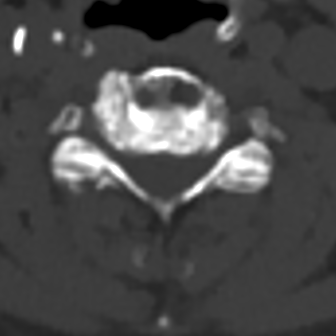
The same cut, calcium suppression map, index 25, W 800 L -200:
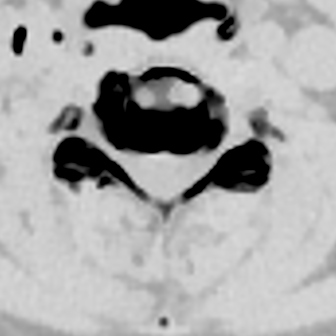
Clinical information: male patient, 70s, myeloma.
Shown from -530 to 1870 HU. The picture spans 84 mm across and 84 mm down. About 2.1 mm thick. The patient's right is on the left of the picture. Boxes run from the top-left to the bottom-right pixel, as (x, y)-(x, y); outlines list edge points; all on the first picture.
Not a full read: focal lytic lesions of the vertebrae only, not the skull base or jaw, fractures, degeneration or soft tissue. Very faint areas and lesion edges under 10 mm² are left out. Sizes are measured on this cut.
Top picture: axial CT of the spine, zoomed in, 40 keV virtual monoenergetic image; unenhanced low-dose dual-energy scan.
Region: cervical spine.
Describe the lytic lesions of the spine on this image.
Focal lytic lesion, 6 by 4 mm, at (135, 88)-(158, 106). Focal lytic lesion, 8 by 6 mm, at (168, 80)-(201, 106).
In all, two focal lytic lesions on this image. Largest: 8 by 6 mm.